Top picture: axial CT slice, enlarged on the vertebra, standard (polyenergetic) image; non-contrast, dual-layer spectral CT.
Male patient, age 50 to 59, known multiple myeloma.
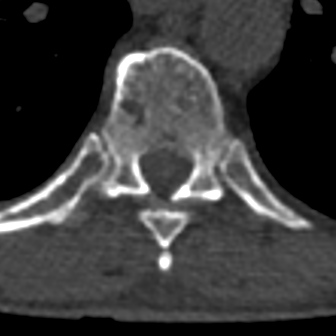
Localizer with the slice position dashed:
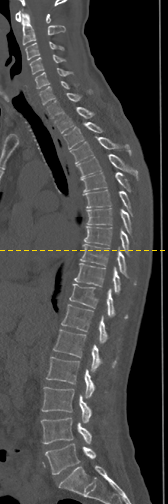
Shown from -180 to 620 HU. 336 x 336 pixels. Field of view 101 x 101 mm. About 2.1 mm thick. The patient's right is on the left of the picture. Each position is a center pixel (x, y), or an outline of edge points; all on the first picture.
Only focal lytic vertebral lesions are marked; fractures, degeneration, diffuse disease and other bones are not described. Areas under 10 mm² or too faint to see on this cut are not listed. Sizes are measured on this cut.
The slice cuts parts of T8 and T9.
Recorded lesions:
Focal lytic lesion, 9 x 5 mm, at center (133, 111). 10 x 4 mm focal lytic lesion, in 2 parts (size of the first), center (206, 110) and center (182, 102).
Summary: two focal lytic lesions.